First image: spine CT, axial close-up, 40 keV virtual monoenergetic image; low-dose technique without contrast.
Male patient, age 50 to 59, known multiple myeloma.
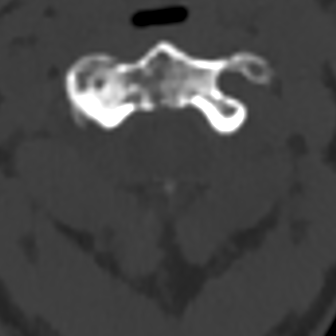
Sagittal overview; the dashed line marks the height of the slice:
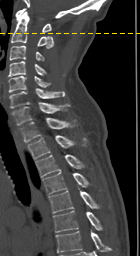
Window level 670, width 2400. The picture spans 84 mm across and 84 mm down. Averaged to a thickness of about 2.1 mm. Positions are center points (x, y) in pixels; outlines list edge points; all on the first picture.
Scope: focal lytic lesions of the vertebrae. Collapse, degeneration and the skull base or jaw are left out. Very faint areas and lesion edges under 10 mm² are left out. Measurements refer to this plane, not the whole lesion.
This is C2.
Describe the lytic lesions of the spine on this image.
Focal osteolytic lesion, 12 x 9 mm, outline (158, 53) (167, 54) (167, 66) (163, 78) (156, 82) (160, 95) (157, 101) (152, 92) (134, 82) (130, 74) (138, 72) (150, 76).
Total: one focal osteolytic lesion.